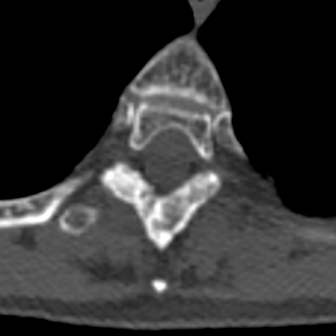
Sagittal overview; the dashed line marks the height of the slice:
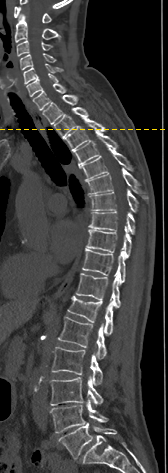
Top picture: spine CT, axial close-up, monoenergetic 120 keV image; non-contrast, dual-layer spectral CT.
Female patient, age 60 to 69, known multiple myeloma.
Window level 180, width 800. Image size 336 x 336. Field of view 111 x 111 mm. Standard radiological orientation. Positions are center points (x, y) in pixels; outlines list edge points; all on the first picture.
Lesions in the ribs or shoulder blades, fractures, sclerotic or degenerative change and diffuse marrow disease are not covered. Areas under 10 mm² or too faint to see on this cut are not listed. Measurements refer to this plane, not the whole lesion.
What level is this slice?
Levels in the slice: T2, T3 and T4.
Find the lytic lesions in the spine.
- 7 by 3 mm osteolytic lesion, at center (151, 72).
- 9 by 5 mm osteolytic lesion, at center (186, 63).
- 8 by 5 mm osteolytic lesion, at center (208, 82).